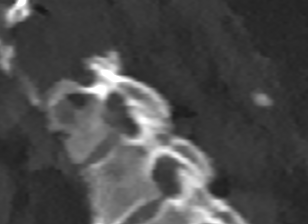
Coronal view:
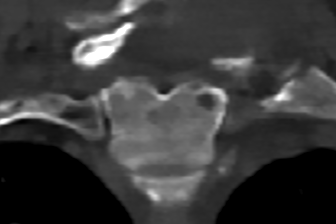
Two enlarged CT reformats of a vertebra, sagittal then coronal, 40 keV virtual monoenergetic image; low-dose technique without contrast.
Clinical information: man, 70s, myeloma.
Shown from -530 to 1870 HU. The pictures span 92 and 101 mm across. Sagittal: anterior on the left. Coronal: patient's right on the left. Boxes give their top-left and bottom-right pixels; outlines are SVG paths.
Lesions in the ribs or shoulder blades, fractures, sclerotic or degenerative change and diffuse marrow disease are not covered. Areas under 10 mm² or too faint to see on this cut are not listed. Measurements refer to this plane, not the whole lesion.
The pictures show the cervical and thoracic spine.
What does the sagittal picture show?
- Focal osteolytic lesion, 20 by 11 mm, outline M14 28L25 30L26 37L34 43L39 52L38 62L44 68L55 69L61 74L59 79L41 83L31 81L27 75L13 72L17 66Z.
- Focal osteolytic lesion, 6 by 5 mm, at x1=68 y1=94 x2=86 y2=109.
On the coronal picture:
- Focal osteolytic lesion, 6 by 4 mm, at x1=196 y1=94 x2=215 y2=109.
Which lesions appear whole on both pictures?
The lesion at x1=68 y1=94 x2=86 y2=109 (sagittal) is the one at x1=196 y1=94 x2=215 y2=109 (coronal).